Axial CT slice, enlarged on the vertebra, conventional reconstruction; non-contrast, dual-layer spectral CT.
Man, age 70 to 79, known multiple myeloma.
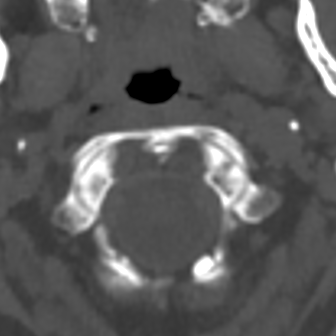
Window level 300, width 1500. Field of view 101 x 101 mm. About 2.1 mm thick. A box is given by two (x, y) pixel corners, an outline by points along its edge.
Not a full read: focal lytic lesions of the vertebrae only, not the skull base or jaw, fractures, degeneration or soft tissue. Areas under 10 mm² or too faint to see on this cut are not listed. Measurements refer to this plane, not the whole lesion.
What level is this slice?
Level: C1.
Vertebra: (54, 126)-(278, 233).
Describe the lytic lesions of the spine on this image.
No focal lytic lesion is marked on this image.